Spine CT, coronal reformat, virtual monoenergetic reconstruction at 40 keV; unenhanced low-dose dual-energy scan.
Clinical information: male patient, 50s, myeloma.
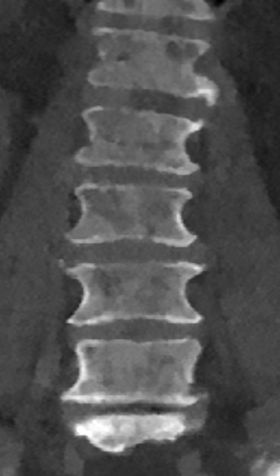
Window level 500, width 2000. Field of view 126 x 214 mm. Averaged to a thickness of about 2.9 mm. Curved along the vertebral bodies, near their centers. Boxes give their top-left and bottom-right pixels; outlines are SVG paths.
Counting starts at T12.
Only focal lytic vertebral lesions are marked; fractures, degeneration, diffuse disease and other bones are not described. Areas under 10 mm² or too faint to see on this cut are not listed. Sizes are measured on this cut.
The image shows T12 to L5.
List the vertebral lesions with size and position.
- Partly shown lytic lesion, at x1=123 y1=0 x2=135 y2=6.
- 0.6 x 0.3 cm lytic lesion, at x1=116 y1=54 x2=128 y2=60.
- 1.0 x 0.6 cm lytic lesion, at x1=165 y1=41 x2=180 y2=59.
- 0.6 x 0.4 cm lytic lesion, at x1=140 y1=144 x2=151 y2=152.
- 0.5 x 0.4 cm lytic lesion, at x1=161 y1=140 x2=170 y2=148.
- 1.8 x 1.3 cm lytic lesion, at x1=82 y1=189 x2=119 y2=218.
- 1.0 x 0.8 cm lytic lesion, at x1=99 y1=277 x2=119 y2=295.
- 0.7 x 0.4 cm lytic lesion, at x1=160 y1=356 x2=173 y2=365.